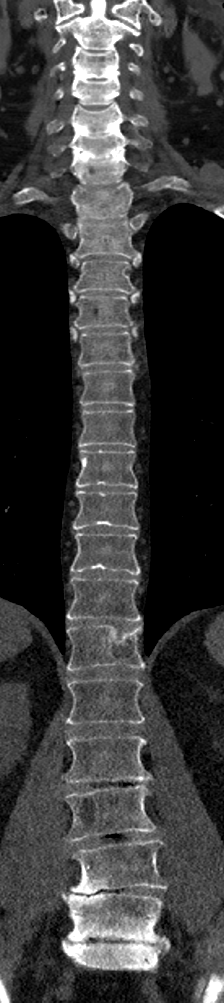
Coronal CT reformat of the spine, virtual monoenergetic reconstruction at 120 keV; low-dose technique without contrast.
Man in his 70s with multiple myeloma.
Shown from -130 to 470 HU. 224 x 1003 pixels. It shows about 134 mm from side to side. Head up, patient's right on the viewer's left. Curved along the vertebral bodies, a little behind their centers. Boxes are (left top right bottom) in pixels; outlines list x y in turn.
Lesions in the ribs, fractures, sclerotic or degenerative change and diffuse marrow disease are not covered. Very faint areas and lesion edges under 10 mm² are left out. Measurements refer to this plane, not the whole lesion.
Vertebrae in view: C1 to L5.
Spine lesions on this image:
[{"label": "focal osteolytic lesion", "size": "14 x 10 mm", "location": "(114 640 132 657)"},
{"label": "focal osteolytic lesion", "size": "15 x 9 mm", "location": "(79 798 93 821)"},
{"label": "focal osteolytic lesion", "size": "8 x 6 mm", "location": "(127 800 137 811)"}]